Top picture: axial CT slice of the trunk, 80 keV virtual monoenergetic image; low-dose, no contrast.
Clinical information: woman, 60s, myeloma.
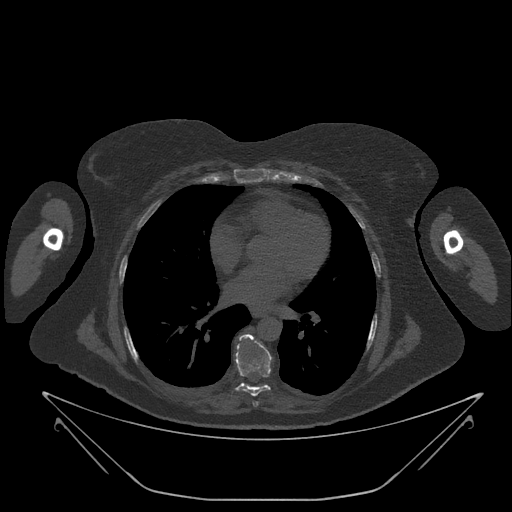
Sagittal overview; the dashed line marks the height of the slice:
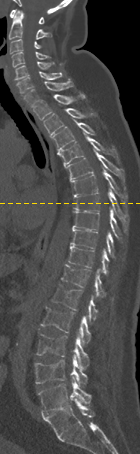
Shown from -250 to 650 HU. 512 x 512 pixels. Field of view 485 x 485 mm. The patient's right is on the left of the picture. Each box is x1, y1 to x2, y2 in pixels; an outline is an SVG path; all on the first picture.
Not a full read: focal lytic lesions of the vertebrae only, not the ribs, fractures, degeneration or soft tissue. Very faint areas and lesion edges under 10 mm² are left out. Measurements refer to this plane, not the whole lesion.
The slice passes through T7.
The vertebra's cross-section is at x1=236 y1=335 x2=270 y2=395.
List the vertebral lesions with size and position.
| Label | Size on this cut | Position |
|---|---|---|
| focal lytic lesion | 26 by 22 mm | outline M247 338L252 340L260 348L264 350V353L260 355L259 358L256 357L249 362L243 361L239 358L240 341L242 339Z |